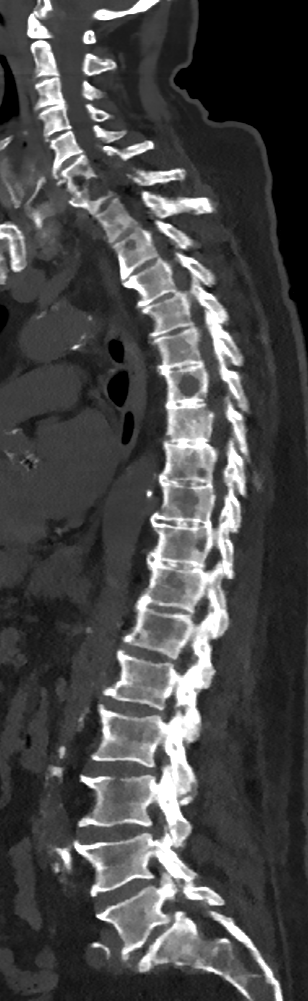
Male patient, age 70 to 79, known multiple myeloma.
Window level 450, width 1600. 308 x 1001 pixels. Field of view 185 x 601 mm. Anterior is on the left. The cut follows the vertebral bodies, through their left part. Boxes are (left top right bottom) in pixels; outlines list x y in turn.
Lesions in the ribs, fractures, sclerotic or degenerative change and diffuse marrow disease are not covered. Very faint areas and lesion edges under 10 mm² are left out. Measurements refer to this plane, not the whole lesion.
Sagittal reconstruction of a spine CT, virtual monoenergetic reconstruction at 40 keV; low-dose, no contrast.
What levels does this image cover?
Vertebrae in view: C1 to L5.
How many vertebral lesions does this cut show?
Ten lytic lesions.
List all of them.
- 9 x 4 mm lytic lesion, at (57 113 65 124).
- 7 x 4 mm lytic lesion, at (79 165 89 171).
- 23 x 14 mm lytic lesion, at (73 176 107 200).
- 7 x 6 mm lytic lesion, at (125 240 135 249).
- 14 x 12 mm lytic lesion, at (179 375 199 396).
- 7 x 5 mm lytic lesion, at (197 468 205 477).
- 14 x 9 mm lytic lesion, at (174 489 197 503).
- 9 x 5 mm lytic lesion, at (197 537 205 551).
- 7 x 4 mm lytic lesion, at (166 572 174 582).
- 8 x 5 mm lytic lesion, at (107 858 116 867).